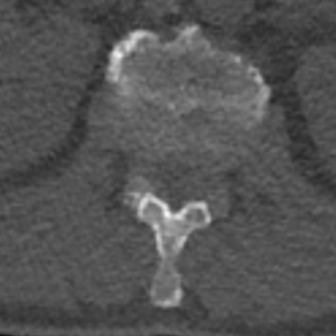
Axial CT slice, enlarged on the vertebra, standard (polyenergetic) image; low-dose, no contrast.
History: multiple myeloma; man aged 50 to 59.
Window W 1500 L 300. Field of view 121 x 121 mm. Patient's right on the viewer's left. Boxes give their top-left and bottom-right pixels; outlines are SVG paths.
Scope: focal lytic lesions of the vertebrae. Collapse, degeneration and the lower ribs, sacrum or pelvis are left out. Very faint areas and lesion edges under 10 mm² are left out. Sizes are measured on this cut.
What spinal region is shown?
Lumbar spine.
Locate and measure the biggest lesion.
No focal lytic lesion is marked on this image.